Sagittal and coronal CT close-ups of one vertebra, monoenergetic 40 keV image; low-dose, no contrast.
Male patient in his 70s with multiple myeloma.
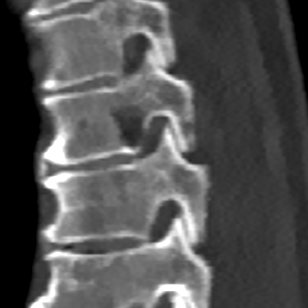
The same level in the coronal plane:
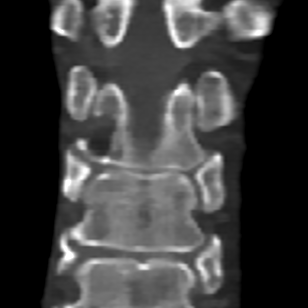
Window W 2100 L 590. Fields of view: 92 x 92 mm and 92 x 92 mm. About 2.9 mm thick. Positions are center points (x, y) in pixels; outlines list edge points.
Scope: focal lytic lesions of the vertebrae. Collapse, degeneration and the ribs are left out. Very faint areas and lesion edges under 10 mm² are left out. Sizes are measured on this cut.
The pictures show the thoracic spine.
Centered on T6. Also in view: T4, T5, T7 and T8.
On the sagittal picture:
13 x 11 mm focal lytic lesion, at center (128, 124).
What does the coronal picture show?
14 x 10 mm focal lytic lesion, at center (104, 136).
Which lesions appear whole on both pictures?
Sagittal center (128, 124) matches coronal center (104, 136); AP 11 mm, transverse 11 mm, craniocaudal 14 mm.